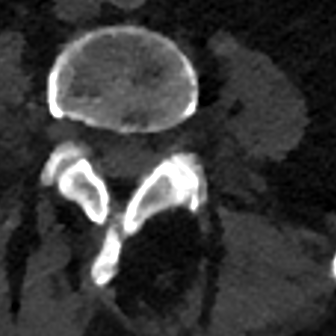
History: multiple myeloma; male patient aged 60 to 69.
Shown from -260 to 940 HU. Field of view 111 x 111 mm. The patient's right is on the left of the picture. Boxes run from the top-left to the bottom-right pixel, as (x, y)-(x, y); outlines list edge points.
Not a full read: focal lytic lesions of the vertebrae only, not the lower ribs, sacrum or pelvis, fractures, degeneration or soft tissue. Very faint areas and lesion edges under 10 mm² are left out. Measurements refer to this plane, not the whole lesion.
Transverse CT image centered on the spine, monoenergetic 40 keV image; low-dose technique without contrast.
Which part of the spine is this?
Region: lumbar spine.
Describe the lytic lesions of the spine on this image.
No focal lytic lesion is marked on this image.